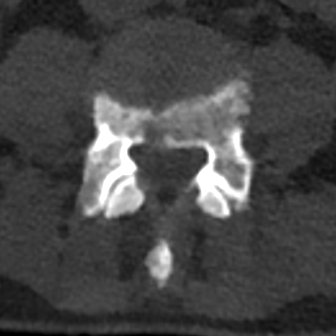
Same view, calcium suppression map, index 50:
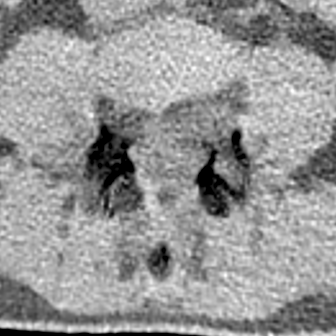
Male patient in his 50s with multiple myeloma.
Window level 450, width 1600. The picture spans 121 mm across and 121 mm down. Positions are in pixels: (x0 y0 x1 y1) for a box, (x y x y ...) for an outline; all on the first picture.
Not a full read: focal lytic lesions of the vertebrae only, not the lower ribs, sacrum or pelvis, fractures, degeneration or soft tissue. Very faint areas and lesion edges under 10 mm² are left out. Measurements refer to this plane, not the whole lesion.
First image: spine CT, axial close-up, monoenergetic 40 keV image; low-dose, no contrast.
The slice lies in the lumbar spine.
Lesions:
0.9 x 0.6 cm osteolytic lesion, at (145 121 162 145).